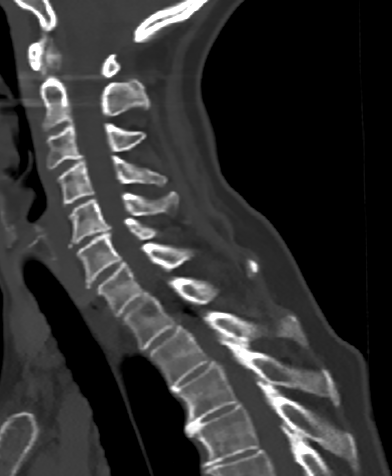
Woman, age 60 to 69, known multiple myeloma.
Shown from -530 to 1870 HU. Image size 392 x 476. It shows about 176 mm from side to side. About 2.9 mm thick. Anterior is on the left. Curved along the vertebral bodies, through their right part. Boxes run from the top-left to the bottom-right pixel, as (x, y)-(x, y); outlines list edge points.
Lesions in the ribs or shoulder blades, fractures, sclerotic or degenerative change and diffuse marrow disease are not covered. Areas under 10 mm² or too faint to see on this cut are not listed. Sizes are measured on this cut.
Sagittal reconstruction of a spine CT, monoenergetic 40 keV image; low-dose, no contrast.
The image shows C1 to T5.
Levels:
C1: (27, 41)-(119, 76); C2: (40, 78)-(150, 129); C3: (46, 124)-(145, 166); C4: (58, 157)-(165, 202); C5: (70, 192)-(177, 243); C6: (77, 218)-(156, 286); C7: (99, 243)-(189, 315); T1: (124, 262)-(258, 348); T2: (151, 312)-(304, 389); T3: (177, 341)-(336, 431); T4: (190, 383)-(356, 466); T5: (207, 428)-(331, 475)
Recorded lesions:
- 7 x 3 mm lytic lesion, at (46, 91)-(61, 98).
- 7 x 6 mm lytic lesion, at (142, 302)-(156, 316).
- 5 x 3 mm lytic lesion, at (161, 351)-(169, 360).
- 8 x 4 mm lytic lesion, at (268, 370)-(286, 379).